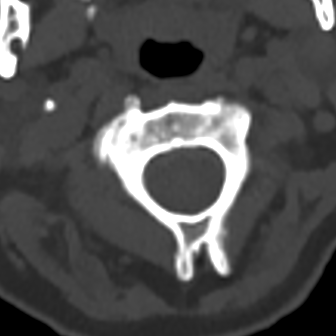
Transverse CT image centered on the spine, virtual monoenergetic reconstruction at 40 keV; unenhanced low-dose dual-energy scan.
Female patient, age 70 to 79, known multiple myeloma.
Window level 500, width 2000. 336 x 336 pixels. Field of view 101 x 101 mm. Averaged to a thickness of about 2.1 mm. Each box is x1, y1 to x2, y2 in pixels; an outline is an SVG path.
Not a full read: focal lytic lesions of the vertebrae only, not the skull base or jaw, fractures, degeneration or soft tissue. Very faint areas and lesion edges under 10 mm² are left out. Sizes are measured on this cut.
The slice passes through C2.
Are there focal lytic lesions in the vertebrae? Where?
No lytic lesion is recorded on this cut.